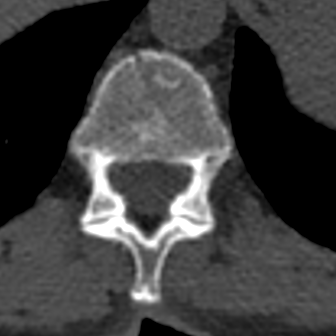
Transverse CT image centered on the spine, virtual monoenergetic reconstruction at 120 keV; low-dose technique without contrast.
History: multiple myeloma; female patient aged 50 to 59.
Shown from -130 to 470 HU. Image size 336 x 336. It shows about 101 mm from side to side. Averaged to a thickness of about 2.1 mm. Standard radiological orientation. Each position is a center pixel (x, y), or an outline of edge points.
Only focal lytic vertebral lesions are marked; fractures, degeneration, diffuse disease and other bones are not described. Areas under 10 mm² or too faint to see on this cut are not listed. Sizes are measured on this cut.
Region: thoracic spine.
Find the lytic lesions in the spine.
No lytic lesion is recorded on this cut.